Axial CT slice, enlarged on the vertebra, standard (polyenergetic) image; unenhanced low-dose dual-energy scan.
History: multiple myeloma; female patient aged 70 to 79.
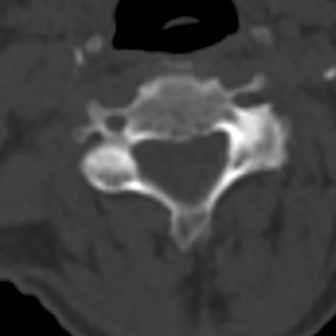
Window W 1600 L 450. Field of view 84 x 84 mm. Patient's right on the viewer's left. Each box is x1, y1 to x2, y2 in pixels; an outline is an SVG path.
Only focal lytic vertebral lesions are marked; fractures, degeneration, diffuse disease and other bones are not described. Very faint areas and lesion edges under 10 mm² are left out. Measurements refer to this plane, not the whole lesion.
Cervical spine.
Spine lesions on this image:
No lytic lesion was outlined on this cut.